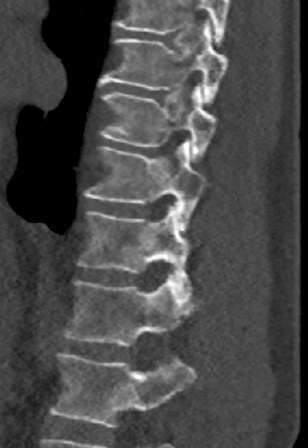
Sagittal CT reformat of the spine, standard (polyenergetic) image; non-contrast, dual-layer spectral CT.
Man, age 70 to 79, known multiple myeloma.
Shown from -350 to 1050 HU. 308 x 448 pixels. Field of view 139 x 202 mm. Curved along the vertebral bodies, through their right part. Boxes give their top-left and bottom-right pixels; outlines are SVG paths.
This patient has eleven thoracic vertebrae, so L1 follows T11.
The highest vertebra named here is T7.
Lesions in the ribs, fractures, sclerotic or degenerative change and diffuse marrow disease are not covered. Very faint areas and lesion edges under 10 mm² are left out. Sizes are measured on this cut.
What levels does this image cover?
Vertebrae in view: T7 to L3.
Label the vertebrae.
T7: x1=116 y1=0 x2=230 y2=44
T8: x1=100 y1=21 x2=227 y2=103
T9: x1=101 y1=86 x2=216 y2=159
T10: x1=85 y1=141 x2=205 y2=230
T11: x1=77 y1=208 x2=189 y2=285
L1: x1=64 y1=280 x2=193 y2=345
L2: x1=50 y1=353 x2=195 y2=427
L3: x1=40 y1=440 x2=171 y2=447
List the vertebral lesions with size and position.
Lytic lesion, 8 x 4 mm, at x1=131 y1=314 x2=148 y2=323.